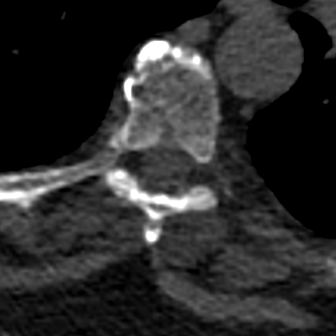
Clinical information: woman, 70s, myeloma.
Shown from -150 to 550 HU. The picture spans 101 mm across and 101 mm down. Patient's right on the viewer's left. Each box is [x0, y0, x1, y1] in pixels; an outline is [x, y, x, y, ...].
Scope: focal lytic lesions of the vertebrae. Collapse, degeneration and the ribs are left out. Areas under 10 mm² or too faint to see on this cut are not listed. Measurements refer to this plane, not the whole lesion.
Axial CT of the spine, zoomed in, conventional image; low-dose technique without contrast.
The slice lies in the thoracic spine.
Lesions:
[{"label": "focal osteolytic lesion", "size": "4 mm", "location": "[131, 85, 142, 96]"}]